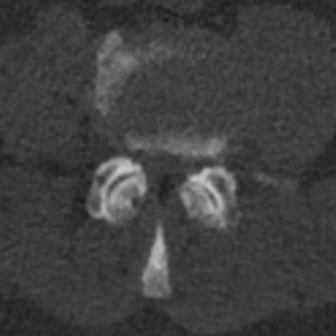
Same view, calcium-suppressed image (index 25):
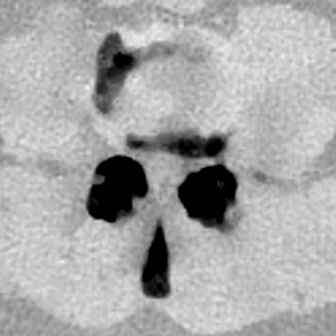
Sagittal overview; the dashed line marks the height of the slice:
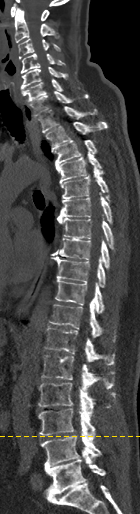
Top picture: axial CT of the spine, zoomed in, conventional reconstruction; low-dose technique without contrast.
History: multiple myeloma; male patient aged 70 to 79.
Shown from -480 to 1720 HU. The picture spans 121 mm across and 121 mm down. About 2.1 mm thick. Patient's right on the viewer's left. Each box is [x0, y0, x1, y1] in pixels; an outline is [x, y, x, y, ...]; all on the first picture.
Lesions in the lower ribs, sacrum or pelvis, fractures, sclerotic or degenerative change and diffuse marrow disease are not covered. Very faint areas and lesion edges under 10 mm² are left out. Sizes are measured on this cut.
Levels in the slice: L3 and L4.
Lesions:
No lytic lesion is recorded on this cut.